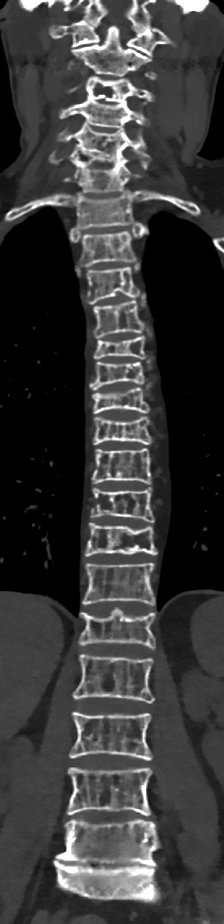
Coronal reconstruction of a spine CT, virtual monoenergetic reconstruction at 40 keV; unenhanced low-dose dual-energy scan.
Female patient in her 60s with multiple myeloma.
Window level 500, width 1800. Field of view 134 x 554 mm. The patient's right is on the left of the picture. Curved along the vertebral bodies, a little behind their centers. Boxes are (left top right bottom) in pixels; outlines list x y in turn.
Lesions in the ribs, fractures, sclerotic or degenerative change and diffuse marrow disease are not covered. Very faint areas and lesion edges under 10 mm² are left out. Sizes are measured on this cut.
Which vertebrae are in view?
Levels shown: C1 to L5.
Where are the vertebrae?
C1: (50 20 168 56)
C2: (68 25 156 79)
C3: (70 76 153 101)
C4: (59 97 148 127)
C5: (57 123 144 152)
C6: (50 144 143 166)
C7: (64 157 148 192)
T1: (76 191 132 228)
T2: (80 232 135 266)
T3: (86 268 139 303)
T4: (94 301 143 337)
T5: (94 336 145 358)
T6: (91 362 143 389)
T7: (92 389 148 412)
T8: (93 418 151 443)
T9: (92 449 151 482)
T10: (91 489 153 521)
T11: (86 523 156 555)
T12: (83 563 155 604)
L1: (79 611 155 648)
L2: (73 655 154 702)
L3: (70 712 152 759)
L4: (68 768 152 814)
L5: (57 820 159 864)
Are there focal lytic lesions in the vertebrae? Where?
Focal osteolytic lesion, 0.7 x 0.4 cm, at (98 59 108 68).
Focal osteolytic lesion, 1.2 x 0.7 cm, at (94 84 112 97).
Focal osteolytic lesion, 1.7 x 0.5 cm, at (93 110 120 118).
Focal osteolytic lesion, 1.1 x 0.9 cm, at (96 137 114 151).
Focal osteolytic lesion, 0.8 x 0.4 cm, at (78 151 89 160).
Focal osteolytic lesion, 0.9 x 0.8 cm, at (93 175 107 189).
Focal osteolytic lesion, 1.0 x 0.4 cm, at (94 244 102 258).
Focal osteolytic lesion, 0.5 x 0.3 cm, at (114 239 118 247).
Focal osteolytic lesion, 1.2 x 0.5 cm, seen as 2 separate areas, of which the first was measured, (89 280 98 299) and (123 272 129 280).
Focal osteolytic lesion, 1.0 x 0.4 cm, seen as 2 separate areas, of which the first was measured, (120 311 126 327) and (130 315 138 328).
Focal osteolytic lesion, 0.5 x 0.4 cm, at (107 346 114 352).
Focal osteolytic lesion, 0.9 x 0.7 cm, at (129 342 140 354).
Focal osteolytic lesion, 0.9 x 0.5 cm, seen as 2 separate areas, of which the first was measured, (100 366 107 380) and (127 369 135 377).
Focal osteolytic lesion, 0.6 x 0.3 cm, at (97 400 103 407).
Focal osteolytic lesion, 1.2 x 0.5 cm, at (115 395 133 404).
Focal osteolytic lesion, 0.8 x 0.4 cm, at (99 424 106 436).
Focal osteolytic lesion, 1.6 x 0.9 cm, seen as 3 separate areas, of which the first was measured, (131 454 146 478), (97 455 108 476) and (110 455 118 475).
Focal osteolytic lesion, 1.4 x 0.8 cm, seen as 3 separate areas, of which the first was measured, (115 494 135 513), (96 494 111 509) and (136 495 145 515).
Focal osteolytic lesion, 2.2 x 1.0 cm, seen as 2 separate areas, of which the first was measured, (115 532 149 548) and (91 529 107 547).
Focal osteolytic lesion, 1.7 x 1.2 cm, seen as 2 separate areas, of which the first was measured, (94 569 113 596) and (136 586 143 596).
Focal osteolytic lesion, 1.1 x 0.6 cm, seen as 2 separate areas, of which the first was measured, (91 621 101 637) and (105 622 111 633).
Focal osteolytic lesion, 2.0 x 1.1 cm, seen as 5 separate areas, of which the first was measured, (97 660 114 690), (130 664 143 695), (86 660 92 680), (122 671 126 693) and (86 684 93 691).
Focal osteolytic lesion, 2.0 x 1.0 cm, seen as 3 separate areas, of which the first was measured, (124 719 140 751), (81 719 98 748) and (103 738 108 748).
Focal osteolytic lesion, 2.1 x 1.2 cm, seen as 5 separate areas, of which the first was measured, outline (114 774 117 774 119 776 119 784 111 784 108 787 110 792 109 802 106 805 101 805 99 797 104 789 104 785 101 781 101 778 103 775 109 778), (130 772 145 802), (76 788 86 801), (78 774 83 786) and (89 774 94 785).
Focal osteolytic lesion, 0.7 x 0.3 cm, at (78 830 84 839).
Focal osteolytic lesion, 0.5 x 0.4 cm, at (135 835 141 842).